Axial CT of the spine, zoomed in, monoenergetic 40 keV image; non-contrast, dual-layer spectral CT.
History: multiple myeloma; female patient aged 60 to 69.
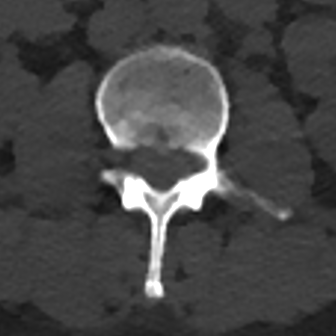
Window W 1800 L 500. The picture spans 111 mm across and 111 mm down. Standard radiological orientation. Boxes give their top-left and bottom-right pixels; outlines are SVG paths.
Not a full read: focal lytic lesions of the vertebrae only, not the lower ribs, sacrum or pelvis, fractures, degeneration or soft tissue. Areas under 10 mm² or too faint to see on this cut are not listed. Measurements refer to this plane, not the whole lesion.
The slice lies in the lumbar spine.
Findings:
No lytic lesion is recorded on this cut.